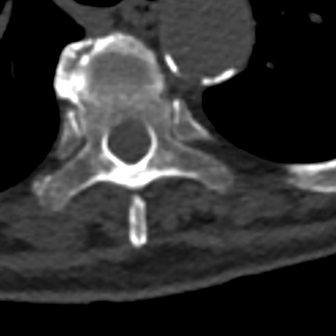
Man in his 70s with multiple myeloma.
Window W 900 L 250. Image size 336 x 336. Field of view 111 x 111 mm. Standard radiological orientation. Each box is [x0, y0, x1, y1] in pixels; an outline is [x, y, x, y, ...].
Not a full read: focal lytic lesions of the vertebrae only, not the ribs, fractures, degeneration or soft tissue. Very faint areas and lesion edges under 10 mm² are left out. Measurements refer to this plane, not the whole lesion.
Axial CT slice, enlarged on the vertebra, conventional reconstruction; unenhanced low-dose dual-energy scan.
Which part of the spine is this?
Thoracic spine.
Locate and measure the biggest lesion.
No lytic lesion is recorded on this cut.